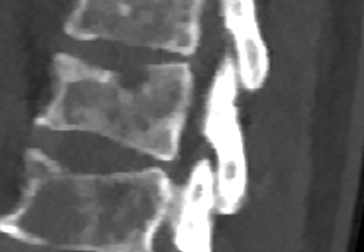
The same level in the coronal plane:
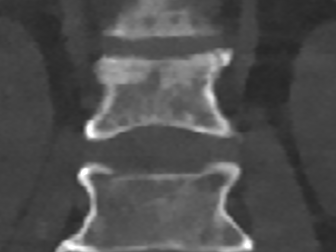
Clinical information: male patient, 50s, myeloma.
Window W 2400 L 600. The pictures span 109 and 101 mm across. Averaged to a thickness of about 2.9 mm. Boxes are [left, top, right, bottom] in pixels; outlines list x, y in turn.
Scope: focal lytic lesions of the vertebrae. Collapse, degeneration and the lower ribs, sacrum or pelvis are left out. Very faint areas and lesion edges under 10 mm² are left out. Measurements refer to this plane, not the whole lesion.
Sagittal and coronal CT close-ups of one vertebra, 40 keV virtual monoenergetic image; low-dose, no contrast.
The pictures show the thoracic and lumbar spine.
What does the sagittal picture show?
Lytic lesion, 0.6 x 0.3 cm, at [64, 113, 84, 123].
Lytic lesion, 2.0 x 1.8 cm, seen as 2 separate areas, of which the first was measured, [22, 180, 82, 245] and [97, 182, 151, 244].
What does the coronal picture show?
Lytic lesion, 1.7 x 0.7 cm, outline [153, 71, 159, 74, 155, 91, 142, 93, 138, 89, 133, 89, 125, 99, 128, 103, 126, 107, 113, 106, 118, 87, 151, 84].
Lytic lesion, 0.5 x 0.4 cm, at [172, 102, 187, 115].
Lytic lesion, 2.6 x 2.0 cm, seen as 2 separate areas, of which the first was measured, outline [95, 174, 103, 174, 108, 179, 109, 186, 102, 194, 113, 200, 120, 197, 118, 193, 124, 187, 122, 182, 148, 180, 152, 183, 154, 189, 147, 193, 148, 199, 138, 202, 137, 207, 142, 214, 149, 210, 153, 215, 138, 215, 135, 221, 126, 224, 144, 226, 145, 229, 130, 229, 128, 235, 119, 233, 114, 245, 101, 245, 98, 239, 88, 241, 89, 228, 95, 236, 101, 236, 109, 226, 97, 208, 100, 194, 96, 183, 91, 179] and [197, 174, 226, 191].